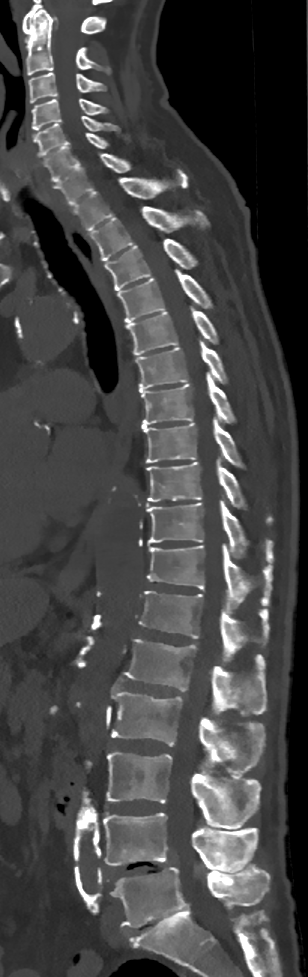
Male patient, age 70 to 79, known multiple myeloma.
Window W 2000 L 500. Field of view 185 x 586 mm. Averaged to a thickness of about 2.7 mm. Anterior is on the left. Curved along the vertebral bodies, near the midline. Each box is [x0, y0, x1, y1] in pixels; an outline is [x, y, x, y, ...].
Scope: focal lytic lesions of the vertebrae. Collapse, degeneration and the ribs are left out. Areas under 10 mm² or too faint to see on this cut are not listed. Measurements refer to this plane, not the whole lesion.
Sagittal CT reformat of the spine, virtual monoenergetic reconstruction at 40 keV; low-dose technique without contrast.
Levels shown: C1 to L5.
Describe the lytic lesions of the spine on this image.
6 x 4 mm osteolytic lesion, at [173, 559, 179, 566].
In all, one osteolytic lesion on this image.